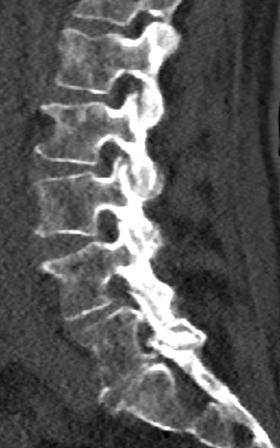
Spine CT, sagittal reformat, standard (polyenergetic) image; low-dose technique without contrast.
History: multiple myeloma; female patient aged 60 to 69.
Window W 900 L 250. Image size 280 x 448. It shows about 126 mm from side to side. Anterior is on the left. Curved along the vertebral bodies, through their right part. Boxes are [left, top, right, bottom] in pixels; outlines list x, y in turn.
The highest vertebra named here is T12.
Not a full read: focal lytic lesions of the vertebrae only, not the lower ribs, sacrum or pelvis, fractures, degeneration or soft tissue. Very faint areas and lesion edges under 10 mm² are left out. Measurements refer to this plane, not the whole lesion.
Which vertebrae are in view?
Vertebrae in view: T12 to L5.
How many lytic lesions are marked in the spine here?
Five focal lytic lesions.
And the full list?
- 10 by 6 mm focal lytic lesion, at [101, 3, 121, 17].
- 7 by 5 mm focal lytic lesion, at [93, 70, 108, 81].
- 6 by 2 mm focal lytic lesion, at [64, 110, 75, 115].
- 22 by 11 mm focal lytic lesion, at [53, 181, 85, 227]; about 70 HU inside.
- 22 by 18 mm focal lytic lesion, outline [100, 250, 102, 251, 102, 260, 107, 268, 102, 274, 87, 277, 88, 280, 96, 282, 98, 293, 93, 297, 79, 285, 84, 270, 80, 267, 75, 271, 68, 271, 66, 266, 71, 262, 87, 261]; about 70 HU inside.